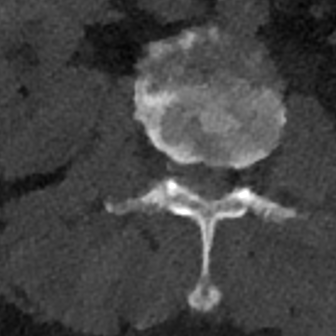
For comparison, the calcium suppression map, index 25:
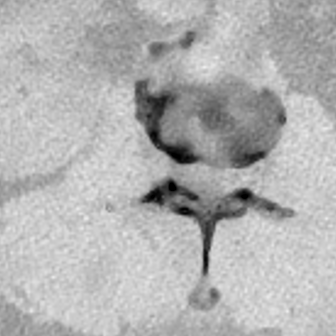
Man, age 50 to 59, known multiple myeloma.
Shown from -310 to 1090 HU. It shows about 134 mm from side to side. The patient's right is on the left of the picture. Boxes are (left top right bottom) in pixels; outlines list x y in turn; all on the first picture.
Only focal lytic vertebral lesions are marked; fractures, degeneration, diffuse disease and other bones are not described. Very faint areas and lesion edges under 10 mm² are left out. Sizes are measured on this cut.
First image: axial CT of the spine, zoomed in, virtual monoenergetic reconstruction at 40 keV; unenhanced low-dose dual-energy scan.
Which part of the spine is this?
Region: lumbar spine.
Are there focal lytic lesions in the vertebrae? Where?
No lytic lesion was outlined on this cut.